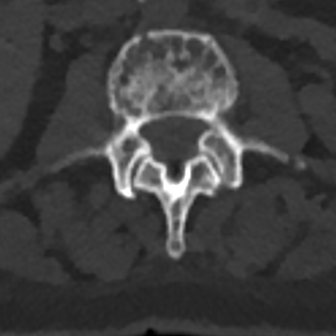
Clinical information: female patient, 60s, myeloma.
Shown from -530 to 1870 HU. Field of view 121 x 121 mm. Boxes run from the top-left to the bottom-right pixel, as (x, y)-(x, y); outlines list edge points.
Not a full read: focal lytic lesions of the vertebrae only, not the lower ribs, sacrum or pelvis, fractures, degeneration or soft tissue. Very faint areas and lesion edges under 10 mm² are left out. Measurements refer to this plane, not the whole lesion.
Axial CT slice, enlarged on the vertebra, 40 keV virtual monoenergetic image; low-dose technique without contrast.
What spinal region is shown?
The slice lies in the lumbar spine.
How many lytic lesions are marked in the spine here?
One osteolytic lesion.
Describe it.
11 x 8 mm osteolytic lesion, in 7 parts (size of the first), outline (144, 39) (159, 43) (165, 49) (162, 57) (155, 57) (150, 50) (146, 50) (137, 60) (139, 47), (185, 40)-(203, 58), (204, 52)-(216, 69), (120, 65)-(130, 83), (175, 59)-(187, 69), (215, 66)-(225, 77) and (172, 38)-(182, 50).